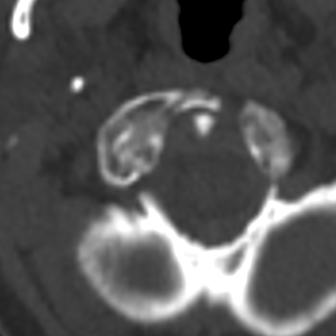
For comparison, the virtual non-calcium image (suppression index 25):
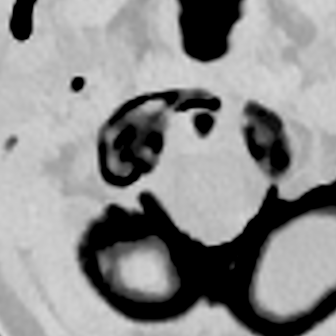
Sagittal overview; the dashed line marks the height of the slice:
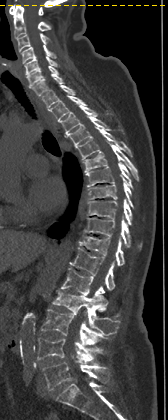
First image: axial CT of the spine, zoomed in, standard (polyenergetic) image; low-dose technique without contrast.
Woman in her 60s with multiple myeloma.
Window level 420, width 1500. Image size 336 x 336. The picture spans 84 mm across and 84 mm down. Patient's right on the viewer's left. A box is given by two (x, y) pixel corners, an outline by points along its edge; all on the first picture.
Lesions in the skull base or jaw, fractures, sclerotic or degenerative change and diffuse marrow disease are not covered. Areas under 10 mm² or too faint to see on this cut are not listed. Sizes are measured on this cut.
This is C1.
Spine lesions on this image:
No lytic lesion was outlined on this cut.